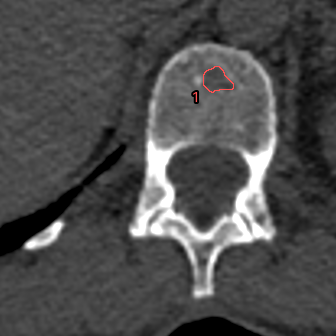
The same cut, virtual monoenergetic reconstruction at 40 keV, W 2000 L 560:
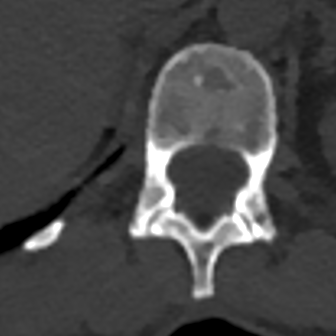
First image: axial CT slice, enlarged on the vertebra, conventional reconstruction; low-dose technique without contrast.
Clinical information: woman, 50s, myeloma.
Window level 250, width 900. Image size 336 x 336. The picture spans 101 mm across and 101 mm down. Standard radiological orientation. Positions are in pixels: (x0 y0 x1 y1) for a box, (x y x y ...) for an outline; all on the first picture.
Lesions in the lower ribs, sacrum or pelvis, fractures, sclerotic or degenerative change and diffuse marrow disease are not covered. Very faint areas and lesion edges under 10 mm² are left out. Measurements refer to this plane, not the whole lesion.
The slice lies in the thoracic and lumbar spine.
Vertebra: (129 44 278 240).
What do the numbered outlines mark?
1. 9 by 7 mm focal osteolytic lesion, outline (215 67 218 67 232 84 231 88 212 91 204 84 205 73); attenuation near 70 HU.